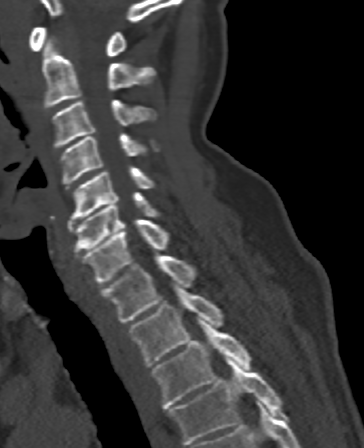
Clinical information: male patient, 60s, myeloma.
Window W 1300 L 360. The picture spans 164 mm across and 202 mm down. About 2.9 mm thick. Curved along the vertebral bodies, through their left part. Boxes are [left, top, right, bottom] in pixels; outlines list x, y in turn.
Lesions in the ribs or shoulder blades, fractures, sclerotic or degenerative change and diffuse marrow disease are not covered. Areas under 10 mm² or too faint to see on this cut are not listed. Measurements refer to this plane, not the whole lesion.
Sagittal reconstruction of a spine CT, conventional image; low-dose technique without contrast.
The image shows C1 to T5.
Levels:
C1: [29, 27, 126, 56]
C2: [42, 47, 155, 104]
C3: [53, 100, 155, 146]
C4: [61, 134, 157, 183]
C5: [70, 167, 151, 221]
C6: [68, 193, 157, 251]
C7: [82, 219, 168, 283]
T1: [101, 255, 195, 321]
T2: [129, 287, 223, 365]
T3: [152, 322, 250, 408]
T4: [169, 359, 284, 444]
T5: [192, 403, 301, 447]
Recorded lesions:
- 6 mm lytic lesion, at [96, 260, 109, 270].